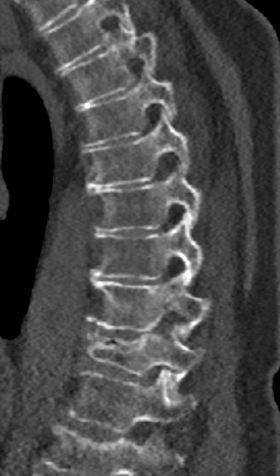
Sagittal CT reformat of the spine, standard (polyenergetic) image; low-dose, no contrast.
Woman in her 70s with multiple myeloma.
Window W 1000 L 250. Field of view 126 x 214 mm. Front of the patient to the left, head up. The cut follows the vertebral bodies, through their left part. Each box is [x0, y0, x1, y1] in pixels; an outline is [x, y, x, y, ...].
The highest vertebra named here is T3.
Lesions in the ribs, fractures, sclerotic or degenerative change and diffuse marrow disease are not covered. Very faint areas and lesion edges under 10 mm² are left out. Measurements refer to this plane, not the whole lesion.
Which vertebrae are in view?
Levels shown: T3 to L1.
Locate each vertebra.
T3: [19, 0, 76, 29]
T4: [45, 0, 134, 68]
T5: [63, 26, 157, 99]
T6: [78, 70, 176, 144]
T7: [87, 113, 188, 187]
T8: [96, 172, 199, 232]
T9: [92, 218, 201, 282]
T10: [88, 274, 211, 336]
T11: [86, 333, 203, 393]
T12: [69, 371, 194, 431]
L1: [42, 425, 181, 475]
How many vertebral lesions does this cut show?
One focal lytic lesion.
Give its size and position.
- 4 x 3 mm focal lytic lesion, at [115, 354, 123, 360].